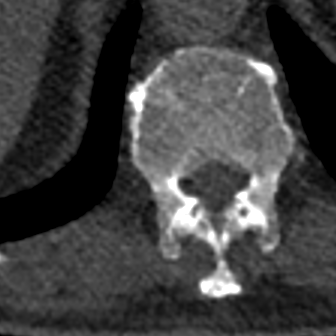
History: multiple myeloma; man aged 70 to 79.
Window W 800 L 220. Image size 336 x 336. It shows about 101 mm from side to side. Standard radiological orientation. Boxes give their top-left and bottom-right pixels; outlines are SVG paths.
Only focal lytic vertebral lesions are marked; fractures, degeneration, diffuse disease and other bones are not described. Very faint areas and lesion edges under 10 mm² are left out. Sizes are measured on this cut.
Spine CT, axial close-up, standard (polyenergetic) image; low-dose, no contrast.
Region: thoracic spine.
Findings:
No lytic lesion is recorded on this cut.